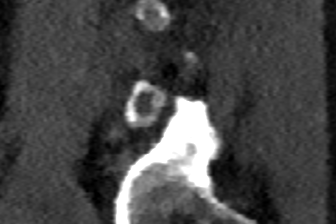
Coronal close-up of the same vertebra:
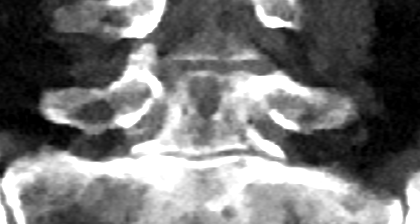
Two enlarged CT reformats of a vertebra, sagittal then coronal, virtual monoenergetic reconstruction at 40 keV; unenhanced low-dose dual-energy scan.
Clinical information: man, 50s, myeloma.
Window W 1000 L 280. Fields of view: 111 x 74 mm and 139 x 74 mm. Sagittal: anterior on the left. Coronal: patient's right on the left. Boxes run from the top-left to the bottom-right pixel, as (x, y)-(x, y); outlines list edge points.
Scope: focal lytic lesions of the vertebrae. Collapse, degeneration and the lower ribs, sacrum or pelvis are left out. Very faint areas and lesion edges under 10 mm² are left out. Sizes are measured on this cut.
Lumbar spine.
The pictures are centered on L5. Also in view: L4.
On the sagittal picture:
7 by 5 mm focal osteolytic lesion, at (136, 93)-(150, 111).
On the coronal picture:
Focal osteolytic lesion, 13 by 6 mm, at (76, 101)-(113, 119). 10 by 6 mm focal osteolytic lesion, at (199, 89)-(216, 118).
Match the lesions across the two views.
The lesion at (136, 93)-(150, 111) (sagittal) is the one at (76, 101)-(113, 119) (coronal): 5 mm front to back, 12 mm side to side, 6 mm tall.